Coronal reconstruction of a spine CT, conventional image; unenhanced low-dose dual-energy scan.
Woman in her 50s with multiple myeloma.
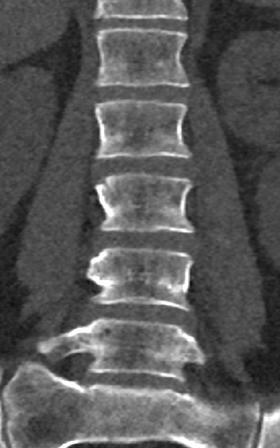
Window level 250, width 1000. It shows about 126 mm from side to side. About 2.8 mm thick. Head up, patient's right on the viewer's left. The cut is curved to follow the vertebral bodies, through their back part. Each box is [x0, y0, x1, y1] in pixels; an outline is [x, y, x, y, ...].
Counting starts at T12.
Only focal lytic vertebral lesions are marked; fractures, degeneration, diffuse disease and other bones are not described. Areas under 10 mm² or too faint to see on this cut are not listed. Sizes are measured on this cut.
Vertebrae in view: T12 to L5.
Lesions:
12 by 9 mm lytic lesion, at [125, 126, 148, 149]; about 60 HU inside. 7 by 4 mm lytic lesion, at [160, 120, 174, 129]. Lytic lesion, 16 by 9 mm, at [112, 349, 146, 368]; about 60 HU inside.
Summary: three lytic lesions. Largest: 16 by 9 mm.